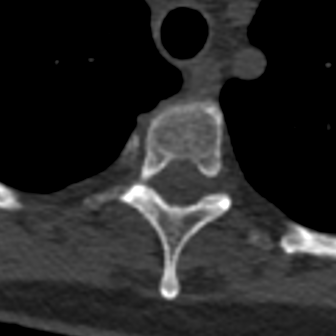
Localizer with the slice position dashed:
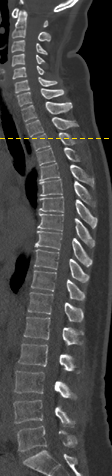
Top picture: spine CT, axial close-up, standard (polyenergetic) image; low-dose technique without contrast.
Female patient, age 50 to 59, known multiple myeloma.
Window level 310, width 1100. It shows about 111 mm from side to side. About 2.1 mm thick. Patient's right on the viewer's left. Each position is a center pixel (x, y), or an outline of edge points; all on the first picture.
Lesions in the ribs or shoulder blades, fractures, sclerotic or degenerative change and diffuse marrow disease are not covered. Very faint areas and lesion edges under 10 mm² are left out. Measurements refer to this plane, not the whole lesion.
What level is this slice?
The slice passes through T3.
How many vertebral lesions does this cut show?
One focal osteolytic lesion.
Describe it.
- Focal osteolytic lesion, 0.5 x 0.3 cm, at center (190, 221).